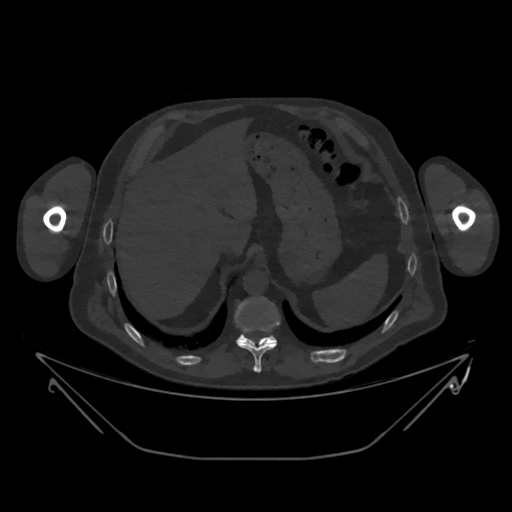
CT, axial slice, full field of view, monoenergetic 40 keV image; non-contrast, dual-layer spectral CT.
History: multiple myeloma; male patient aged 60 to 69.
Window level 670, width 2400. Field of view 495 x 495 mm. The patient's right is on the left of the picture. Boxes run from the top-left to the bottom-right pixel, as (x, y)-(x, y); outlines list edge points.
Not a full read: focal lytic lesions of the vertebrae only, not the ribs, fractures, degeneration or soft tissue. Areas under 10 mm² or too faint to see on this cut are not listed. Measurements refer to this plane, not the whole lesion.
Thoracic spine.
Spine lesions on this image:
No lytic lesion was outlined on this cut.